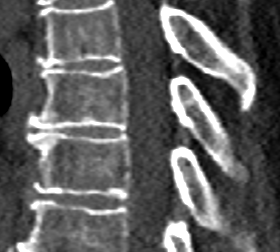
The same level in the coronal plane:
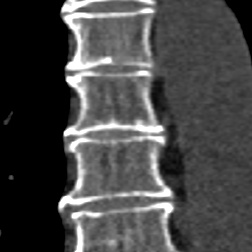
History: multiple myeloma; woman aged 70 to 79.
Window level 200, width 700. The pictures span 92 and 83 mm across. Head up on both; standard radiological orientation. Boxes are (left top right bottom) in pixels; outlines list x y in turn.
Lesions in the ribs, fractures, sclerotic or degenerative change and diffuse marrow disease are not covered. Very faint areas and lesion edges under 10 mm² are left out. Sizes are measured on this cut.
Sagittal and coronal CT close-ups of one vertebra, conventional image; non-contrast, dual-layer spectral CT.
Region: thoracic spine.
Centered on T6. Neighbors in view: T4, T5, T7 and T8.
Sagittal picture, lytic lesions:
- Osteolytic lesion, 1.6 x 1.0 cm, at (56 74 86 120); mean about 90 HU.
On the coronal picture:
Osteolytic lesion, 2.4 x 1.7 cm, at (81 76 147 126); mean about 90 HU.
Osteolytic lesion, 0.5 x 0.3 cm, at (100 154 108 169).
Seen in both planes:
The lesion at (56 74 86 120) (sagittal) is the one at (81 76 147 126) (coronal): 10 mm front to back, 22 mm side to side, 17 mm tall.